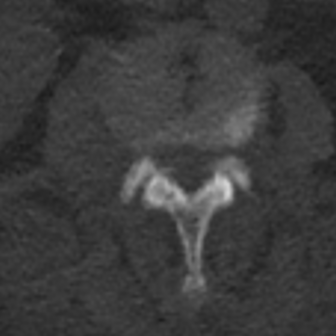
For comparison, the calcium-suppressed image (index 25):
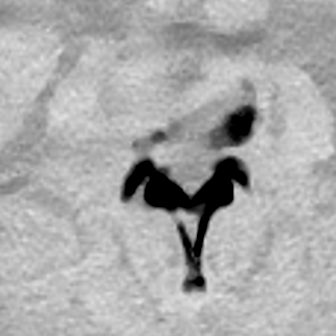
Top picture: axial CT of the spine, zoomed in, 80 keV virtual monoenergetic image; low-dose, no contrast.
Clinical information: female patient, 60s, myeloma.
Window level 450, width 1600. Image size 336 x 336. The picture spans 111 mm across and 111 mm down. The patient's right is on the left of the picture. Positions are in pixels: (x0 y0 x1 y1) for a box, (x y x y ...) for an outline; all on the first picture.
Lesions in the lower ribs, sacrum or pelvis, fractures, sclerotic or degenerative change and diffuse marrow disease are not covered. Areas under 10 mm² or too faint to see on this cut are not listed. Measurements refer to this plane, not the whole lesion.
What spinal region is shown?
Region: lumbar spine.
The slice cuts parts of L2 and L3.
Vertebra: (144 107 256 288).
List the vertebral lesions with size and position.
No focal lytic lesion is marked on this image.